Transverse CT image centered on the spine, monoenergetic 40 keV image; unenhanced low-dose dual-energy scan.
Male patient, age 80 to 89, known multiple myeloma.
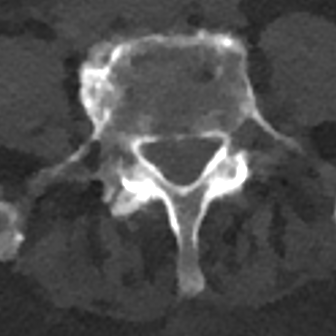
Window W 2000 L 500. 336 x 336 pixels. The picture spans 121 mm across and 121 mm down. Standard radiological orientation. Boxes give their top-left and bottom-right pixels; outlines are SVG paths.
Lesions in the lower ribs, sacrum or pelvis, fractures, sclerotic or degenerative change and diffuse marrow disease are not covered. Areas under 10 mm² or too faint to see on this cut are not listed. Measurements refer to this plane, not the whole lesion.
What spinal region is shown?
Region: lumbar spine.
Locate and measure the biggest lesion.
8 x 5 mm lytic lesion, at x1=84 y1=145 x2=100 y2=166.
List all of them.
8 x 5 mm lytic lesion, at x1=84 y1=145 x2=100 y2=166.
5 x 4 mm lytic lesion, at x1=201 y1=69 x2=213 y2=82.